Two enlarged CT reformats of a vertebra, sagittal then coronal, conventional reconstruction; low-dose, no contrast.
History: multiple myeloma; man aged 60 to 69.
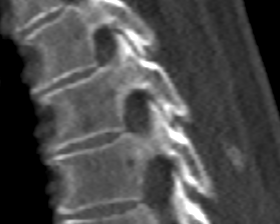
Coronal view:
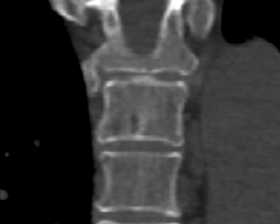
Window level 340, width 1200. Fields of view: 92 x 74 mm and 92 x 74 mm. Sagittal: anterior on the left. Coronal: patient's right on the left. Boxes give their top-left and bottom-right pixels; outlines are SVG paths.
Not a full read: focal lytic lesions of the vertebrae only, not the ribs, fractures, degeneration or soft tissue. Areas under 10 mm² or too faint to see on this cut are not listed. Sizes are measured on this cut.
Region: thoracic spine.
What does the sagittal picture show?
- 6 by 4 mm osteolytic lesion, at x1=82 y1=115 x2=94 y2=131.
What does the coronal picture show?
- 6 by 4 mm osteolytic lesion, at x1=108 y1=118 x2=122 y2=134.
- 8 by 5 mm osteolytic lesion, at x1=156 y1=158 x2=173 y2=180.
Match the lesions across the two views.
The lesion at x1=82 y1=115 x2=94 y2=131 (sagittal) is the one at x1=108 y1=118 x2=122 y2=134 (coronal): 4 mm front to back, 5 mm side to side, 5 mm tall.